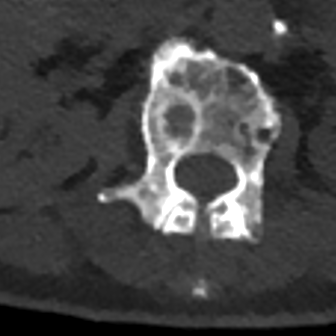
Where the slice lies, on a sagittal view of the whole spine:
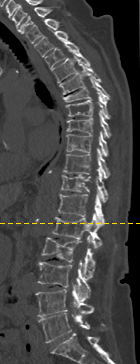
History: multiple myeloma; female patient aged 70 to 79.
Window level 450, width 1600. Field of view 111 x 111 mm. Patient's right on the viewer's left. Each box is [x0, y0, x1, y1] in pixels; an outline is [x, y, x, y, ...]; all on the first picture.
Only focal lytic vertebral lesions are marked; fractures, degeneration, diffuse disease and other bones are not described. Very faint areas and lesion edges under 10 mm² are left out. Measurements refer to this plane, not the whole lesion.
First image: spine CT, axial close-up, monoenergetic 40 keV image; unenhanced low-dose dual-energy scan.
Levels in the slice: T12 and L1.
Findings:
5 by 4 mm lytic lesion, at [169, 73, 183, 85]. 12 by 7 mm lytic lesion, seen as 2 separate areas, of which the first was measured, [228, 70, 253, 98] and [240, 123, 254, 154]. Lytic lesion, 5 by 4 mm, at [258, 129, 271, 141].
Summary: three lytic lesions. Largest: 12 by 7 mm.